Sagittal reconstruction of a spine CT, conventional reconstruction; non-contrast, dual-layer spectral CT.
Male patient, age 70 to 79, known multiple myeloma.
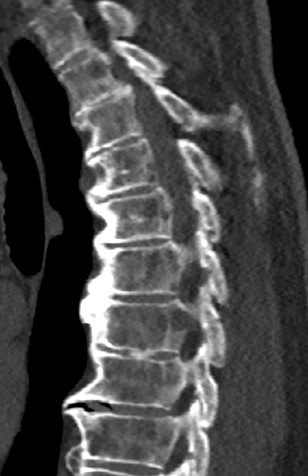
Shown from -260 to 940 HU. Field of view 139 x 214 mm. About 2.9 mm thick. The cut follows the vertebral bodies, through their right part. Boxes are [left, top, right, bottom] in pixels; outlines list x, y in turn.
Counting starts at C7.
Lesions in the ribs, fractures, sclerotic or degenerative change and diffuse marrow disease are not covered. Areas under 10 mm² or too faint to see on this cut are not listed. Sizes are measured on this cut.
The image shows C7 to T10.
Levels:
C7: [21, 0, 65, 23]; T1: [36, 0, 135, 68]; T2: [58, 41, 165, 116]; T3: [75, 71, 247, 157]; T4: [88, 139, 262, 200]; T5: [87, 181, 219, 244]; T6: [86, 224, 226, 303]; T7: [79, 286, 226, 366]; T8: [66, 344, 217, 426]; T9: [66, 401, 208, 475]; T10: [66, 457, 189, 475]
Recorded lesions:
8 x 7 mm focal osteolytic lesion, at [89, 61, 106, 77].
10 x 5 mm focal osteolytic lesion, at [114, 151, 134, 168].
5 x 3 mm focal osteolytic lesion, at [147, 164, 156, 171].
12 x 6 mm focal osteolytic lesion, in 2 parts (size of the first), [143, 199, 156, 223] and [161, 211, 167, 219].
12 x 6 mm focal osteolytic lesion, at [146, 253, 161, 278].
6 x 4 mm focal osteolytic lesion, at [117, 332, 127, 343].
10 x 6 mm focal osteolytic lesion, at [150, 315, 167, 332].
10 x 6 mm focal osteolytic lesion, at [170, 310, 185, 330].
15 x 12 mm focal osteolytic lesion, outline [103, 424, 106, 424, 108, 428, 107, 433, 109, 437, 117, 441, 117, 447, 102, 448, 96, 454, 92, 454, 90, 451, 92, 439, 88, 436, 88, 432, 99, 435, 103, 430].